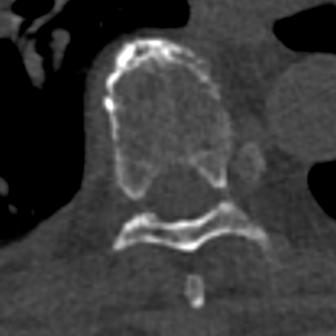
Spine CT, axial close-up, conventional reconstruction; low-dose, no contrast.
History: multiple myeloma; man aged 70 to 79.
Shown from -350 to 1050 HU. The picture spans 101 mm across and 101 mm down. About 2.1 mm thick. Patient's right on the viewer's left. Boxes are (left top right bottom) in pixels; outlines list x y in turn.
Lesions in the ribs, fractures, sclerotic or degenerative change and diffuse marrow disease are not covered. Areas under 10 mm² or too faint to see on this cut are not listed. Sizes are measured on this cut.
Region: thoracic spine.
Recorded lesions:
Focal osteolytic lesion, 17 mm, in 2 parts (size of the first), outline (175 76 196 78 196 81 184 84 185 98 189 97 193 101 199 93 205 93 208 99 217 99 219 107 212 111 209 103 198 102 186 108 176 101 175 89 171 82) and (139 73 164 98).
In all, one focal osteolytic lesion on this image.